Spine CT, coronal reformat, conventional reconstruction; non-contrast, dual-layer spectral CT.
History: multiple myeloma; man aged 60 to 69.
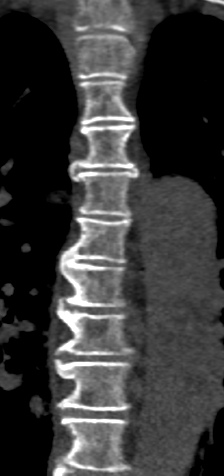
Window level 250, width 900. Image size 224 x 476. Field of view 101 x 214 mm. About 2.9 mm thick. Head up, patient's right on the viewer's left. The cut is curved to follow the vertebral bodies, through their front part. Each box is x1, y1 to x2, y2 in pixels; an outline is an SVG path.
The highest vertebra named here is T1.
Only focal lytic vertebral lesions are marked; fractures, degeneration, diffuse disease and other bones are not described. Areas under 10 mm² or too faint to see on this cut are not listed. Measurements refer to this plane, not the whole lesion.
Vertebrae in view: T1 to T10.
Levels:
T1: x1=73 y1=0 x2=133 y2=30
T2: x1=76 y1=34 x2=133 y2=77
T3: x1=81 y1=81 x2=134 y2=123
T4: x1=73 y1=126 x2=134 y2=167
T5: x1=72 y1=172 x2=137 y2=215
T6: x1=62 y1=217 x2=130 y2=262
T7: x1=59 y1=261 x2=123 y2=307
T8: x1=57 y1=308 x2=131 y2=354
T9: x1=55 y1=361 x2=130 y2=410
T10: x1=53 y1=418 x2=128 y2=475
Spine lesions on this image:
6 x 5 mm focal lytic lesion, at x1=79 y1=15 x2=90 y2=25. Focal lytic lesion, partly shown, at x1=111 y1=0 x2=121 y2=7. 6 x 5 mm focal lytic lesion, at x1=112 y1=46 x2=123 y2=57. Focal lytic lesion, 5 x 4 mm, at x1=90 y1=87 x2=100 y2=96. Focal lytic lesion, 10 x 4 mm, at x1=96 y1=95 x2=109 y2=114. 12 x 8 mm focal lytic lesion, at x1=96 y1=131 x2=113 y2=155. 10 x 5 mm focal lytic lesion, at x1=92 y1=182 x2=102 y2=201. 5 x 3 mm focal lytic lesion, at x1=107 y1=285 x2=114 y2=294. 11 x 7 mm focal lytic lesion, at x1=85 y1=319 x2=108 y2=336. Focal lytic lesion, 8 x 7 mm, at x1=81 y1=389 x2=96 y2=404.
Total: ten focal lytic lesions.